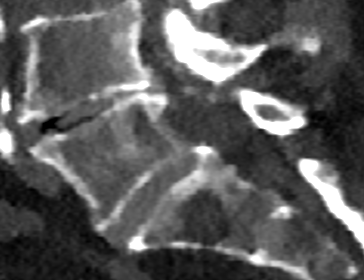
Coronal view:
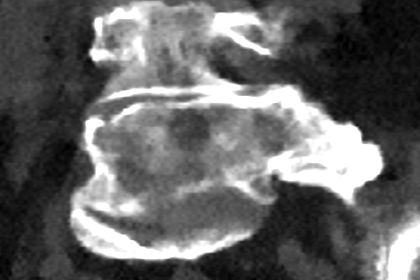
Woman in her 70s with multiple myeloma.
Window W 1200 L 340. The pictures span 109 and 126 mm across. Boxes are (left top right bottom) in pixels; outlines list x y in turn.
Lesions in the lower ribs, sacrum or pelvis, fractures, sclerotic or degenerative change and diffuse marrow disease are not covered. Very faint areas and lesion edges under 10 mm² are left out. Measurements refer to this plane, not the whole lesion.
Two enlarged CT reformats of a vertebra, sagittal then coronal, monoenergetic 40 keV image; low-dose, no contrast.
The pictures show the lumbar spine.
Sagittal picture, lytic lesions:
- 17 x 8 mm focal osteolytic lesion, outline (138 108 146 115 150 127 171 144 165 148 164 157 157 156 155 146 138 144 138 140 143 136 138 135 132 126 132 112).
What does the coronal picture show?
- 8 x 5 mm focal osteolytic lesion, at (160 60 178 84).
- 19 x 13 mm focal osteolytic lesion, outline (219 105 227 106 224 113 227 118 221 121 214 120 210 124 209 136 200 140 203 149 198 149 198 141 195 138 186 139 179 146 179 140 170 129 170 121 175 117 173 110 192 109 195 114 207 110 216 119 219 116 216 112).
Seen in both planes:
Sagittal (132 108 171 158) matches coronal (170 105 227 151); AP 12 mm, transverse 17 mm, craniocaudal 15 mm.